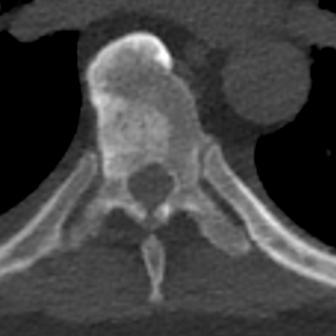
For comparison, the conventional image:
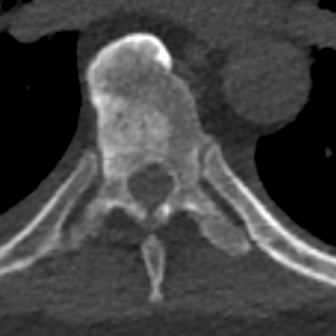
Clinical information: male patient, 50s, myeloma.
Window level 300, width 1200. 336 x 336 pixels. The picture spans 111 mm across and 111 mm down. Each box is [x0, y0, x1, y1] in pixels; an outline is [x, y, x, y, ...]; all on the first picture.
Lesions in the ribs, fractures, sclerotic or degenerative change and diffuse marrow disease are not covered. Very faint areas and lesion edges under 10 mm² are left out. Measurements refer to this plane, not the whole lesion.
Top picture: axial CT slice, enlarged on the vertebra, 80 keV virtual monoenergetic image; non-contrast, dual-layer spectral CT.
Thoracic spine.
The slice cuts parts of T7 and T8.
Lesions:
No lytic lesion is recorded on this cut.